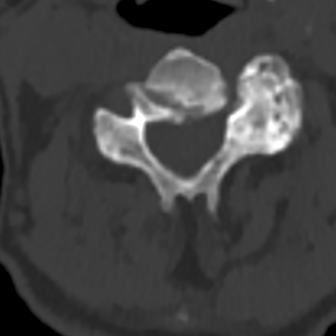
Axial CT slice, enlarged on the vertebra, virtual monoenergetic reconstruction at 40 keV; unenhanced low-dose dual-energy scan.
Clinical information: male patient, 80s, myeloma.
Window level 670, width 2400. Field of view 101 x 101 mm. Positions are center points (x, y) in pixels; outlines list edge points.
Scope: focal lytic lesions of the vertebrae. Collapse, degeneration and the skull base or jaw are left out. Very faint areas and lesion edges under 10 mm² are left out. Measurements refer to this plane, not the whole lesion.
The slice lies in the cervical spine.
Levels in the slice: C3 and C4.
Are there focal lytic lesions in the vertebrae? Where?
No lytic lesion was outlined on this cut.